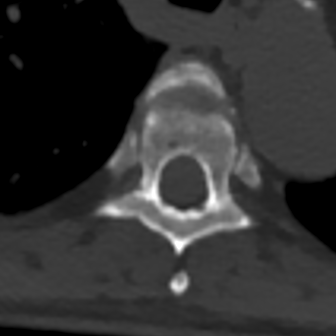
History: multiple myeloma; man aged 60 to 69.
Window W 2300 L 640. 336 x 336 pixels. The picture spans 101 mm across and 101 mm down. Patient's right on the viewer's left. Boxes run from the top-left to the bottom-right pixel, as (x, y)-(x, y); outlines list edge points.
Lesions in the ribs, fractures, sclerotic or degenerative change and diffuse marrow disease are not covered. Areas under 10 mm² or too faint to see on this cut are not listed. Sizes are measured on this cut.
Axial CT of the spine, zoomed in, virtual monoenergetic reconstruction at 40 keV; non-contrast, dual-layer spectral CT.
Thoracic spine.
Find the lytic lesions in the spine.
No lytic lesion is recorded on this cut.